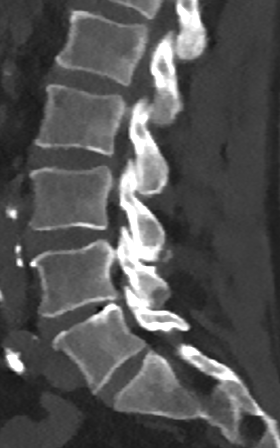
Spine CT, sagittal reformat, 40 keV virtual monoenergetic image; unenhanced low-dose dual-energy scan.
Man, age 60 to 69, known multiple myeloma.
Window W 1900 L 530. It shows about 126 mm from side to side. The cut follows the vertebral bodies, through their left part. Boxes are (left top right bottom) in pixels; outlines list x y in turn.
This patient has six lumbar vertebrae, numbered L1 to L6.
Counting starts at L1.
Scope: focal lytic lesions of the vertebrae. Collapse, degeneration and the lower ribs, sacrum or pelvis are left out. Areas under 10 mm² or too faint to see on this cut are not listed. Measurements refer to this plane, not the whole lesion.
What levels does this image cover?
The image shows L1 to L6.
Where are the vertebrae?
L1: (111 0 204 58)
L2: (57 11 180 121)
L3: (36 85 168 194)
L4: (29 160 163 261)
L5: (31 229 168 315)
L6: (66 288 188 391)
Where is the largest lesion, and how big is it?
No lytic lesion is recorded on this cut.